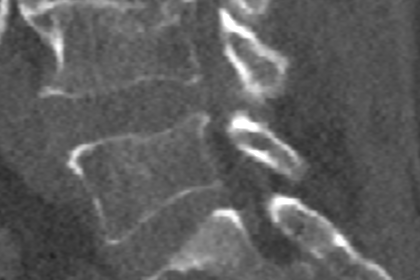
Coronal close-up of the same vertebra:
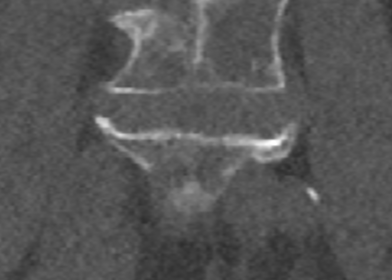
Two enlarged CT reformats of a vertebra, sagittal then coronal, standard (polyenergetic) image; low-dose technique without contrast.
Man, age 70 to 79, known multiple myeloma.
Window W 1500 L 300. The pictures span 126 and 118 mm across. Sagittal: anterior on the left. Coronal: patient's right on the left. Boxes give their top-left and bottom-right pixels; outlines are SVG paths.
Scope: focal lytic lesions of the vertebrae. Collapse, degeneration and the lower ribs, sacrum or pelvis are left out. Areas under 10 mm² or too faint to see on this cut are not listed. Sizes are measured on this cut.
Lumbar spine.
Centered on L5. Also in view: L3 and L4.
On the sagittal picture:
| Finding | Size | Location |
|---|---|---|
| lytic lesion | 16 by 12 mm | in 2 parts (size of the first), x1=66 y1=14 x2=108 y2=63 and x1=155 y1=20 x2=189 y2=67 |
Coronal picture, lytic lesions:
| Label | Size on this cut | Position |
|---|---|---|
| lytic lesion | 12 by 10 mm | x1=148 y1=52 x2=186 y2=87 |
| lytic lesion | partly shown | outline M244 0H267L274 10L267 41L270 56L255 57L246 73L230 81L216 71L206 44L210 24Z |
| lytic lesion | 12 by 8 mm | x1=151 y1=162 x2=189 y2=187 |
| lytic lesion | 7 by 6 mm | x1=194 y1=160 x2=215 y2=181 |